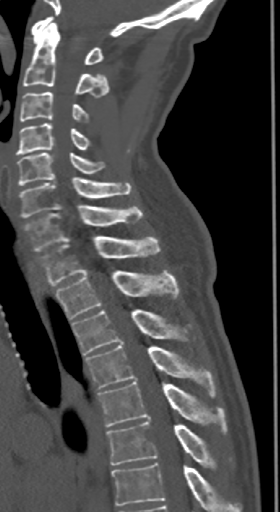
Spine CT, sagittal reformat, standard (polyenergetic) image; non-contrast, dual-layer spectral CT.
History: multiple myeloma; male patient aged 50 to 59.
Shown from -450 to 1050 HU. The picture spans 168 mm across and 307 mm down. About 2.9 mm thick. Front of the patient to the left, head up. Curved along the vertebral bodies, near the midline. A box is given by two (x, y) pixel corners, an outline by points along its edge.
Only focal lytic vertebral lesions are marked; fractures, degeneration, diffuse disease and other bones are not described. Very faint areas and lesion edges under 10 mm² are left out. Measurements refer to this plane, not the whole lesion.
Vertebrae in view: C1 to T8.
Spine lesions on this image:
Lytic lesion, 15 x 9 mm, at (36, 59)-(52, 81). 5 x 3 mm lytic lesion, at (37, 128)-(42, 133). Lytic lesion, 13 x 7 mm, at (21, 159)-(36, 178). 16 x 10 mm lytic lesion, at (32, 190)-(54, 209). 6 x 5 mm lytic lesion, at (27, 229)-(36, 236). Lytic lesion, 6 x 3 mm, at (42, 234)-(51, 239). Lytic lesion, 9 x 5 mm, at (50, 218)-(62, 228). 4 x 3 mm lytic lesion, at (64, 249)-(69, 255). 5 x 4 mm lytic lesion, at (89, 337)-(95, 344). 7 x 3 mm lytic lesion, at (96, 375)-(104, 383). 7 x 3 mm lytic lesion, at (131, 396)-(136, 407). 5 x 3 mm lytic lesion, at (125, 435)-(132, 440). 14 x 7 mm lytic lesion, at (135, 426)-(153, 440).
In all, 13 lytic lesions on this image.